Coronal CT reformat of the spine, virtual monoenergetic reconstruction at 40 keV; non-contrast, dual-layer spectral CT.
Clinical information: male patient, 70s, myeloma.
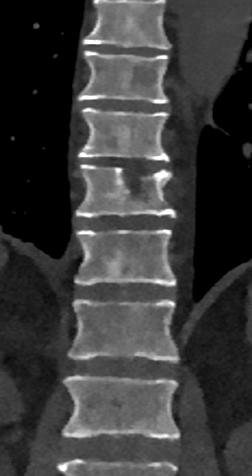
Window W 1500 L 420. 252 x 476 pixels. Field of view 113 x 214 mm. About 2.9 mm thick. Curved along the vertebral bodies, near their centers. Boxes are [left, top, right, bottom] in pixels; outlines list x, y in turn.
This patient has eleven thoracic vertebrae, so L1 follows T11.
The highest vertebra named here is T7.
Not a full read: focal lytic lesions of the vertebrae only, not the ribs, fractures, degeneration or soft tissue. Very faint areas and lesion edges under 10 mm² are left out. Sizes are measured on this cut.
Vertebrae in view: T7 to L3.
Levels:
T7: [85, 0, 169, 48]
T8: [79, 51, 166, 102]
T9: [79, 108, 168, 160]
T10: [76, 165, 175, 215]
T11: [76, 230, 175, 284]
L1: [70, 301, 177, 360]
L2: [62, 376, 179, 438]
L3: [59, 460, 177, 475]
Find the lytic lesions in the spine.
No lytic lesion is recorded on this cut.